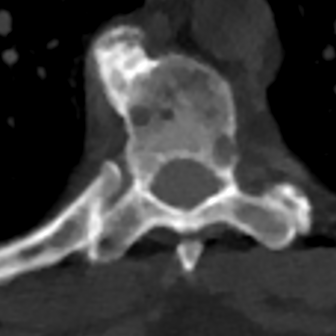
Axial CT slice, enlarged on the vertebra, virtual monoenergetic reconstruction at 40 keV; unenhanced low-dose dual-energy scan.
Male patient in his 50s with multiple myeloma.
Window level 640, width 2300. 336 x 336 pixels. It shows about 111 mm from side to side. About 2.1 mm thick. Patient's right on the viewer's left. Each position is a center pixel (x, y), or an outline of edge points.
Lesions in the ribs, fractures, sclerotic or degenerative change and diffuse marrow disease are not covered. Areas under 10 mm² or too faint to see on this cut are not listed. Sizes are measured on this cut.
The slice lies in the thoracic spine.
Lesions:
- 8 mm lytic lesion, at center (140, 116).
- 9 mm lytic lesion, at center (192, 78).
- 9 mm lytic lesion, at center (224, 147).